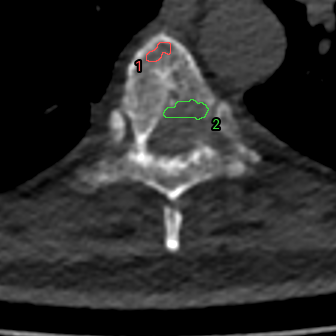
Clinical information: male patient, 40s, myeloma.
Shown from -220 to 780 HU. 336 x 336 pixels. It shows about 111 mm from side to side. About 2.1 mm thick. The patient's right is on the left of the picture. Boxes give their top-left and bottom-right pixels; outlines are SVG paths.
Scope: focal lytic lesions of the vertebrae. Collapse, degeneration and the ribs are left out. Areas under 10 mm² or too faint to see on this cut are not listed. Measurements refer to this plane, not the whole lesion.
Axial CT of the spine, zoomed in, standard (polyenergetic) image; non-contrast, dual-layer spectral CT.
The slice lies in the thoracic spine.
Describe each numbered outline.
1. Lytic lesion, 0.9 x 0.4 cm, at x1=147 y1=43 x2=169 y2=60.
2. Lytic lesion, 1.4 x 0.6 cm, at x1=164 y1=100 x2=207 y2=118; mean about 90 HU.